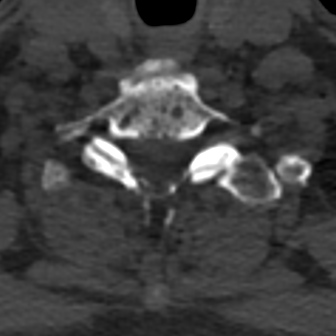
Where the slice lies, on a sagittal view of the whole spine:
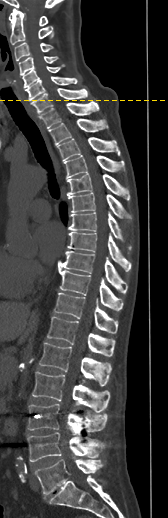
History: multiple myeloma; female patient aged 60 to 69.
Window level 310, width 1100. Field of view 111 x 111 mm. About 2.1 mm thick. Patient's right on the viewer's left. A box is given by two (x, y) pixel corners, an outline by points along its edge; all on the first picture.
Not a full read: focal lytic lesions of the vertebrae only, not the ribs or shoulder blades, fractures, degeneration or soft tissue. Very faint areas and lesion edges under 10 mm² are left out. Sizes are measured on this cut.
Top picture: axial CT slice, enlarged on the vertebra, standard (polyenergetic) image; low-dose technique without contrast.
The slice cuts parts of C7 and T1.
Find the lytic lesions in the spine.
[{"label": "focal osteolytic lesion", "size": "0.8 x 0.2 cm", "location": "(121, 106)-(139, 125)"},
{"label": "focal osteolytic lesion", "size": "0.4 x 0.3 cm", "location": "(172, 108)-(183, 118)"}]